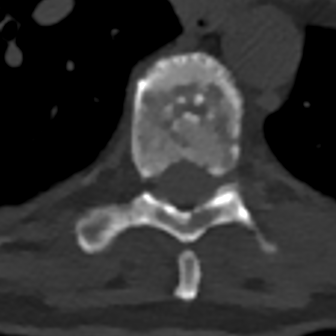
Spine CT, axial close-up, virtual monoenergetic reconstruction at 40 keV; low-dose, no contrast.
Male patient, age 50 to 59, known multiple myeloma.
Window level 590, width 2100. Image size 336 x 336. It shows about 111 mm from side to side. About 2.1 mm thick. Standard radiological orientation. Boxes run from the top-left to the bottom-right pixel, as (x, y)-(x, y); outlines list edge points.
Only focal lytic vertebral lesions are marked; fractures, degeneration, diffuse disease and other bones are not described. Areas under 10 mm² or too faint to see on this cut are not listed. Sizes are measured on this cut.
Region: thoracic spine.
The vertebra's cross-section is at (77, 53)-(249, 250).
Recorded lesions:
26 mm focal osteolytic lesion, in 3 parts (size of the first), outline (179, 85) (196, 87) (196, 92) (190, 99) (195, 106) (208, 99) (206, 92) (211, 85) (216, 86) (222, 92) (222, 96) (217, 104) (208, 107) (203, 117) (192, 111) (184, 111) (181, 116) (175, 117) (172, 102) (165, 105) (160, 103) (148, 105) (144, 101) (147, 95) (156, 97) (160, 94) (168, 94), (215, 115)-(234, 143) and (171, 133)-(186, 145).
8 mm focal osteolytic lesion, at (191, 210)-(211, 226).